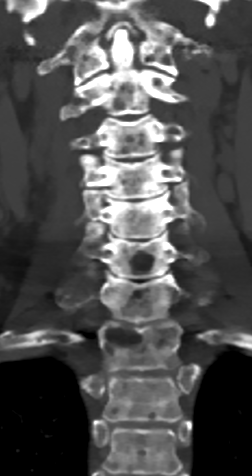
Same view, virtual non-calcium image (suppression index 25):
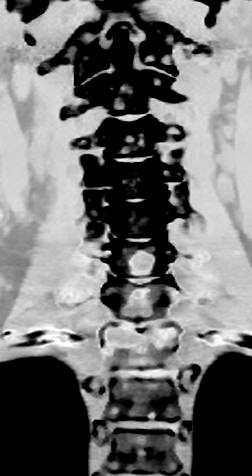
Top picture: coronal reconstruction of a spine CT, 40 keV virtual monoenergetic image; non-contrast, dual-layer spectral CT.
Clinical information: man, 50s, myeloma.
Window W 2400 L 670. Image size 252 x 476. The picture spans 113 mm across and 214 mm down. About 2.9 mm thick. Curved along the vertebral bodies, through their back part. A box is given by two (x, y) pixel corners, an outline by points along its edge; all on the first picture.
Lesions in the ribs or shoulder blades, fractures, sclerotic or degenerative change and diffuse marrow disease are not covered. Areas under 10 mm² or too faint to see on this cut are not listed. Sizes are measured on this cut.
Levels shown: C1 to T3.
Recorded lesions:
[{"label": "focal osteolytic lesion", "size": "6 x 3 mm", "location": "(116, 103)-(128, 109)"},
{"label": "focal osteolytic lesion", "size": "10 x 9 mm", "location": "(131, 251)-(152, 273)"},
{"label": "focal osteolytic lesion", "size": "9 x 4 mm", "location": "(132, 289)-(149, 298)"},
{"label": "focal osteolytic lesion", "size": "4 x 3 mm", "location": "(172, 291)-(180, 298)"},
{"label": "focal osteolytic lesion", "size": "16 x 8 mm", "location": "(107, 328)-(141, 345)"}]